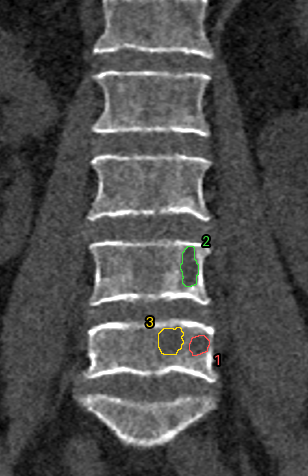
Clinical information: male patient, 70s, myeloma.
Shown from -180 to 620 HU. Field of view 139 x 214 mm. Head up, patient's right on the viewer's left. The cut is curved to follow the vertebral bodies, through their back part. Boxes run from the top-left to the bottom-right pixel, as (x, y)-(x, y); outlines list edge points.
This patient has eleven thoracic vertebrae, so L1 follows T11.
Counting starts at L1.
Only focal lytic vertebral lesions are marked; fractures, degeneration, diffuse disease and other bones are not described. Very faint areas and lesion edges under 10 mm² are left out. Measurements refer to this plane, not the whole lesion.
Spine CT, coronal reformat, conventional image; unenhanced low-dose dual-energy scan.
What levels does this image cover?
The image shows L1 to L5.
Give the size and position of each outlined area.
1. Focal lytic lesion, 10 mm, at (190, 336)-(208, 354).
2. Focal lytic lesion, 18 mm, outline (188, 247) (193, 248) (193, 259) (197, 265) (195, 283) (190, 285) (186, 285) (183, 282) (184, 276) (181, 268) (183, 253).
3. Focal lytic lesion, 14 mm, outline (177, 328) (179, 328) (182, 333) (180, 336) (182, 341) (180, 347) (175, 353) (162, 352) (159, 346) (159, 334) (164, 329) (175, 330).